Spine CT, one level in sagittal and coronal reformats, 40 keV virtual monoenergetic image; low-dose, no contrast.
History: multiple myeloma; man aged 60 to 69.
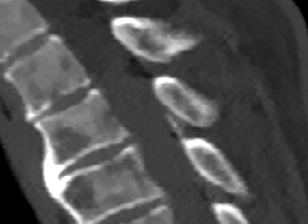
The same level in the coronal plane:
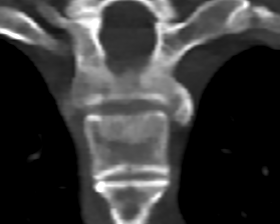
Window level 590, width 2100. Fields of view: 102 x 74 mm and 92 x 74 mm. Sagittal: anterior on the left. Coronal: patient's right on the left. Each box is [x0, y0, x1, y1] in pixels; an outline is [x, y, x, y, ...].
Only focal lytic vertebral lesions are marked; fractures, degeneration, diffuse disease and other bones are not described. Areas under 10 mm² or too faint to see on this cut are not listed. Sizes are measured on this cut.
Region: thoracic spine.
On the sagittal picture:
11 x 9 mm osteolytic lesion, at [56, 129, 89, 158].
13 x 10 mm osteolytic lesion, at [64, 176, 98, 209].
15 x 8 mm osteolytic lesion, outline [127, 156, 131, 157, 133, 166, 139, 174, 148, 175, 142, 179, 141, 186, 138, 185, 138, 181, 130, 170, 109, 173, 105, 169, 111, 160, 119, 163].
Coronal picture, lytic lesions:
21 x 10 mm osteolytic lesion, outline [97, 133, 106, 141, 120, 141, 130, 145, 145, 143, 149, 138, 156, 138, 156, 140, 151, 142, 151, 153, 145, 160, 129, 162, 122, 158, 113, 164, 110, 149, 93, 139].
11 x 8 mm osteolytic lesion, at [115, 187, 140, 218].
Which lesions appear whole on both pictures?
Sagittal [56, 129, 89, 158] matches coronal [93, 133, 156, 164]; AP 11 mm, transverse 21 mm, craniocaudal 10 mm.
The lesion at [64, 176, 98, 209] (sagittal) is the one at [115, 187, 140, 218] (coronal): 11 mm front to back, 8 mm side to side, 11 mm tall.